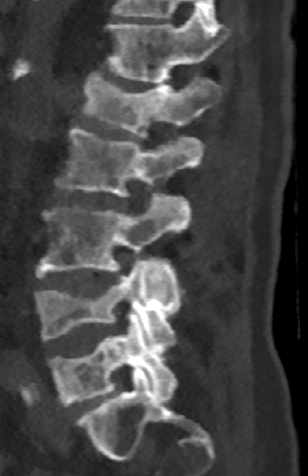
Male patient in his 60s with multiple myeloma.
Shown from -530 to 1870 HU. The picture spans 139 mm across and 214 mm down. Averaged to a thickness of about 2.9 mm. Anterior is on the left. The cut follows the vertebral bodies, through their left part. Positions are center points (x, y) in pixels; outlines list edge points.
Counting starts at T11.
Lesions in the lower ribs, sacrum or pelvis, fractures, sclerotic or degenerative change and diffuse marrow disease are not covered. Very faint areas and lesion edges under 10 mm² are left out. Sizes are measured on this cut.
Sagittal CT reformat of the spine, monoenergetic 40 keV image; low-dose, no contrast.
The image shows T11 to L5.
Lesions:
| Finding | Size | Location |
|---|---|---|
| lytic lesion | 11 x 6 mm | center (159, 52) |
| lytic lesion | 26 x 18 mm | outline (73, 211) (75, 214) (84, 216) (88, 212) (97, 215) (104, 223) (104, 238) (96, 245) (84, 245) (81, 252) (74, 254) (72, 263) (64, 263) (59, 256) (59, 248) (65, 246) (66, 242) (70, 240) (70, 216) |
| lytic lesion | 13 x 3 mm | center (71, 317) |